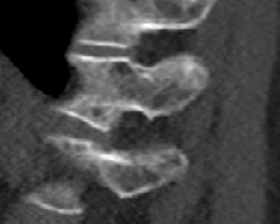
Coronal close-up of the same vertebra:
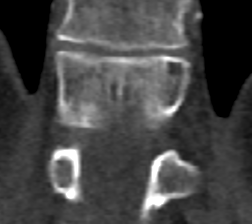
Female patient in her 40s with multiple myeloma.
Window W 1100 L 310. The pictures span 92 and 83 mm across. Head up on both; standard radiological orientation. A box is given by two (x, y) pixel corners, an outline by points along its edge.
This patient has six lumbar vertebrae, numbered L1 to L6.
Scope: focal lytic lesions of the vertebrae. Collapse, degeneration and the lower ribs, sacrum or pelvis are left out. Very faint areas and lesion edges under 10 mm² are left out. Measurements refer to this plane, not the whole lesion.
Sagittal and coronal CT close-ups of one vertebra, conventional image; low-dose technique without contrast.
The pictures show the thoracic and lumbar spine.
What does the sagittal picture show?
- 8 mm osteolytic lesion, at (112, 62)-(132, 75).
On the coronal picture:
6 mm osteolytic lesion, at (168, 62)-(180, 76).
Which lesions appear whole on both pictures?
Sagittal (112, 62)-(132, 75) matches coronal (168, 62)-(180, 76); AP 7 mm, transverse 4 mm, craniocaudal 5 mm.